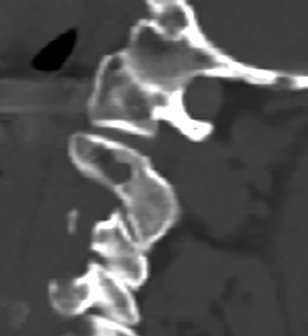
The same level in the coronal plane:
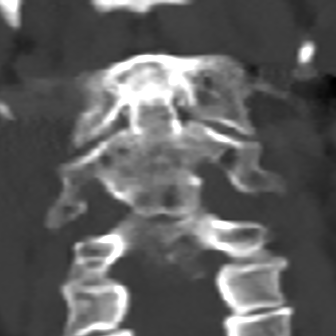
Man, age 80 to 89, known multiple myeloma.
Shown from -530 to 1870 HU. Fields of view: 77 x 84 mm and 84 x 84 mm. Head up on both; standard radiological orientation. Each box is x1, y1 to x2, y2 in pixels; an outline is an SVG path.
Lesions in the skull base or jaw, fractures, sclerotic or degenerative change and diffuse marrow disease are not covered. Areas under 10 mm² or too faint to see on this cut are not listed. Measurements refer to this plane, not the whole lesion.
Two enlarged CT reformats of a vertebra, sagittal then coronal, virtual monoenergetic reconstruction at 40 keV; low-dose technique without contrast.
Cervical spine.
Centered on C2. Also in view: C1, C3, C4 and C5.
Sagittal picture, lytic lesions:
- 7 x 4 mm lytic lesion, at x1=96 y1=149 x2=114 y2=172.
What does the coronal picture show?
5 x 3 mm lytic lesion, at x1=220 y1=149 x2=235 y2=167.
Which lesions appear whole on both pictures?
The lesion at x1=96 y1=149 x2=114 y2=172 (sagittal) is the one at x1=220 y1=149 x2=235 y2=167 (coronal): 5 mm front to back, 4 mm side to side, 6 mm tall.